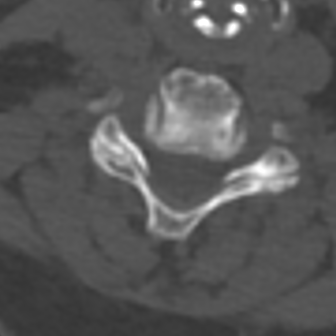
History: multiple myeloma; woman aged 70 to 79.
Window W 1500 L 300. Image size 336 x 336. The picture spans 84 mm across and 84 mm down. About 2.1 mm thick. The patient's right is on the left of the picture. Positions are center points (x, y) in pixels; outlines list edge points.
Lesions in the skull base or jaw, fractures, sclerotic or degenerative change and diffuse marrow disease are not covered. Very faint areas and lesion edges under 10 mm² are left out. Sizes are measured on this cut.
Transverse CT image centered on the spine, conventional reconstruction; non-contrast, dual-layer spectral CT.
Cervical spine.
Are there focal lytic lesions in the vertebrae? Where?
No focal lytic lesion is marked on this image.